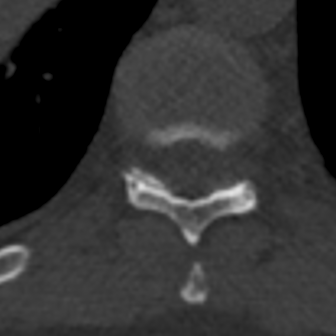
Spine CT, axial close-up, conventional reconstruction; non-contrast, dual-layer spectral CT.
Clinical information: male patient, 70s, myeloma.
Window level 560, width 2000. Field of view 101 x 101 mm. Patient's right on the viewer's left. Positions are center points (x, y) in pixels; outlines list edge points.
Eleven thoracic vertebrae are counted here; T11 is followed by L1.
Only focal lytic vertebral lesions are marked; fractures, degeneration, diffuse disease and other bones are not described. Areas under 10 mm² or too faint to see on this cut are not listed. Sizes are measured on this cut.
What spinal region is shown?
Region: thoracic spine.
The slice cuts parts of T9 and T10.
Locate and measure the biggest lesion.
No focal lytic lesion is marked on this image.